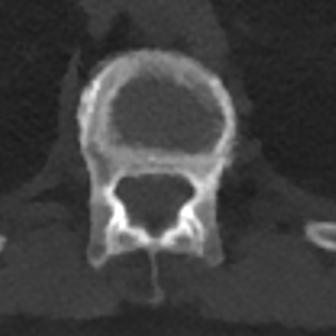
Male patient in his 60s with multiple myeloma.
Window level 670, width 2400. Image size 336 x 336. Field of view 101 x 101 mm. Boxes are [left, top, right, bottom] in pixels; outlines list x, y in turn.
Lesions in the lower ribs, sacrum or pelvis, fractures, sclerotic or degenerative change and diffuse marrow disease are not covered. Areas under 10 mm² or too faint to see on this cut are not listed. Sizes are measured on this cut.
Spine CT, axial close-up, monoenergetic 40 keV image; non-contrast, dual-layer spectral CT.
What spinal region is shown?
Thoracic and lumbar spine.
The slice cuts parts of T12 and L1.
L1 lies at [77, 51, 234, 266].
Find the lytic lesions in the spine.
No lytic lesion is recorded on this cut.